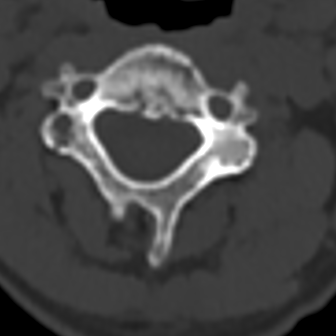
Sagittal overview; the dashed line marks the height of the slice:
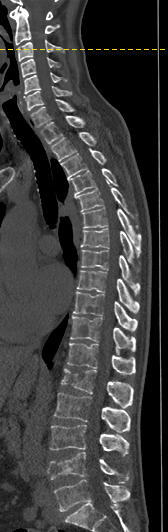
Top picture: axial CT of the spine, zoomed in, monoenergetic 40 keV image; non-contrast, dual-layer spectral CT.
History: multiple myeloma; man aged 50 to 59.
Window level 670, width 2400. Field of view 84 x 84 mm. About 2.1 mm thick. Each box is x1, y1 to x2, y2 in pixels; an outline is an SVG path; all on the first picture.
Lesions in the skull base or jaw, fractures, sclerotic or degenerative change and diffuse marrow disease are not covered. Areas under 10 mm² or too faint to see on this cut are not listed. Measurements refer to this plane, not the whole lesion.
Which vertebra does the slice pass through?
This is C3.
Vertebra: x1=40 y1=44 x2=256 y2=265.
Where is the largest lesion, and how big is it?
Focal lytic lesion, 11 x 4 mm, outline M156 59H168L188 67L192 75L188 86L181 71L154 65Z.
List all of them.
- Focal lytic lesion, 8 x 4 mm, at x1=53 y1=115 x2=70 y2=145.
- Focal lytic lesion, 11 x 4 mm, outline M156 59H168L188 67L192 75L188 86L181 71L154 65Z.